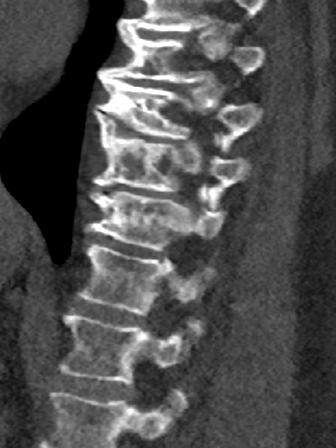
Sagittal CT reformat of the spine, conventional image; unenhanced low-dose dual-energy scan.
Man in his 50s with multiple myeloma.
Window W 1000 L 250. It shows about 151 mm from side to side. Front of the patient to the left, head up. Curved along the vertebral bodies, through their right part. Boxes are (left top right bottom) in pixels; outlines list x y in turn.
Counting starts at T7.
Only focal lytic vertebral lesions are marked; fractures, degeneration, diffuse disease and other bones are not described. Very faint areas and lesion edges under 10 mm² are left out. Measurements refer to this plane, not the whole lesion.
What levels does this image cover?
The image shows T7 to L2.
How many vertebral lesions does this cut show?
Four focal osteolytic lesions.
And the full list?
Focal osteolytic lesion, 7 x 5 mm, at (141 63 156 74).
Focal osteolytic lesion, 6 x 5 mm, seen as 3 separate areas, of which the first was measured, (121 152 133 165), (135 165 144 173) and (127 169 133 178).
Focal osteolytic lesion, 11 x 6 mm, at (112 256 134 270).
Focal osteolytic lesion, partly visible, at (49 439 60 447).